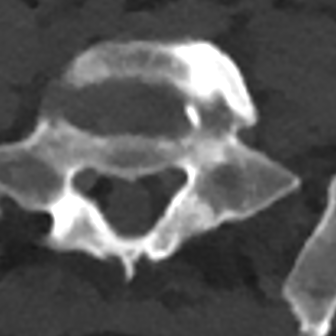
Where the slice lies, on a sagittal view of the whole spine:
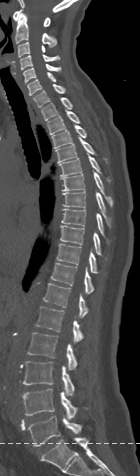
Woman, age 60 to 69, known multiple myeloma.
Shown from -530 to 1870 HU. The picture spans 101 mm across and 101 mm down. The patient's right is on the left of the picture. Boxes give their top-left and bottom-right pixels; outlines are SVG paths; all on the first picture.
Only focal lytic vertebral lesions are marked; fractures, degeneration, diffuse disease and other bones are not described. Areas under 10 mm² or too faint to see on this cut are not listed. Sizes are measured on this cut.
Top picture: transverse CT image centered on the spine, monoenergetic 40 keV image; unenhanced low-dose dual-energy scan.
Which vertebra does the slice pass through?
This is L5.
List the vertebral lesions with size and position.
No focal lytic lesion is marked on this image.